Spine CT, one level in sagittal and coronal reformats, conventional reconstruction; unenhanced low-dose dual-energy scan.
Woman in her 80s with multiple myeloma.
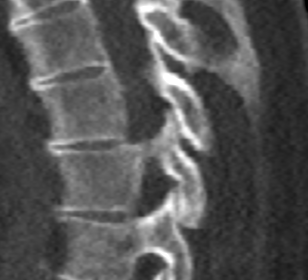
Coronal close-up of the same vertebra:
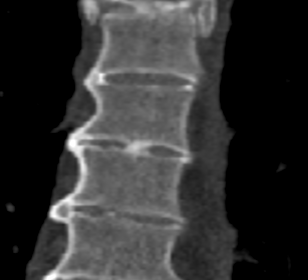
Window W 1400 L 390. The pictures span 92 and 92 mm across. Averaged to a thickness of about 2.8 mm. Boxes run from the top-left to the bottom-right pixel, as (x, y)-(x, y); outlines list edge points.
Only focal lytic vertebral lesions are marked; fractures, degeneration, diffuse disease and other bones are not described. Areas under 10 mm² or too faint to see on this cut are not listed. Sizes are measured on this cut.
The pictures show the thoracic spine.
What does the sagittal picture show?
No lytic lesion is recorded on this cut.
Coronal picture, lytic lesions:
No focal lytic lesion is marked on this image.